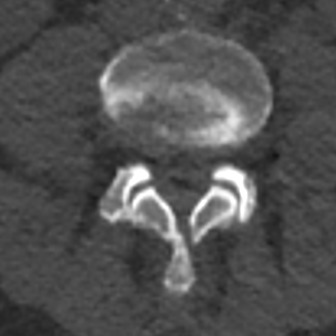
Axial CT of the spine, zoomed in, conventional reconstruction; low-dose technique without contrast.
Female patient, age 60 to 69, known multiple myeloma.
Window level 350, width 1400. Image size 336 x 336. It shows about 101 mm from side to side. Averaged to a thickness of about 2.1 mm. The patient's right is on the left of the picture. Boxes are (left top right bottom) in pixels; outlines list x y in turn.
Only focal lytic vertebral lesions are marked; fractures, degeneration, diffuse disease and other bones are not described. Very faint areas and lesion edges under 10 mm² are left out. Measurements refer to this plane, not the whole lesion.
Lumbar spine.
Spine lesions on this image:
No lytic lesion was outlined on this cut.